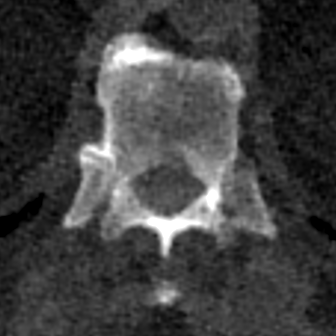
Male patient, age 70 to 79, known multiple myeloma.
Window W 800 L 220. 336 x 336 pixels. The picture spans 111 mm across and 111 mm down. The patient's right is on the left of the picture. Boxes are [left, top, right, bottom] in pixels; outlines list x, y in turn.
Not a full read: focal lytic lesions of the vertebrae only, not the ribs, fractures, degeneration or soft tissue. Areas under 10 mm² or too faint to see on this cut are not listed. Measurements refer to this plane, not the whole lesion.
Spine CT, axial close-up, 80 keV virtual monoenergetic image; low-dose, no contrast.
Thoracic spine.
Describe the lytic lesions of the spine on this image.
Focal lytic lesion, 15 mm, outline [158, 107, 164, 107, 170, 115, 191, 125, 194, 135, 164, 141, 160, 132, 150, 127].
In all, one focal lytic lesion on this image.